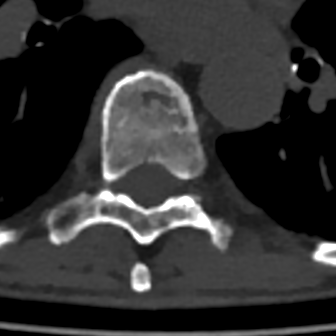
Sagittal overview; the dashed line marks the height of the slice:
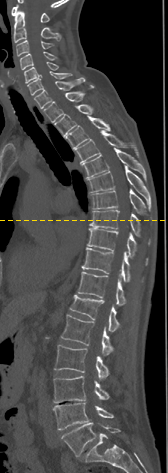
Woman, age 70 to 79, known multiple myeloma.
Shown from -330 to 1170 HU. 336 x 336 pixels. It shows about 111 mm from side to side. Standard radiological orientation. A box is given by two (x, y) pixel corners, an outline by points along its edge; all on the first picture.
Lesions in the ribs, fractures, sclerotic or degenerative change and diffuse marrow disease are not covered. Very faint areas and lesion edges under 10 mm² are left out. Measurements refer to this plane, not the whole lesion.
Top picture: axial CT of the spine, zoomed in, 40 keV virtual monoenergetic image; non-contrast, dual-layer spectral CT.
Levels in the slice: T7 and T8.
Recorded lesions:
11 mm focal lytic lesion, at (142, 92)-(175, 106).
Total: one focal lytic lesion.